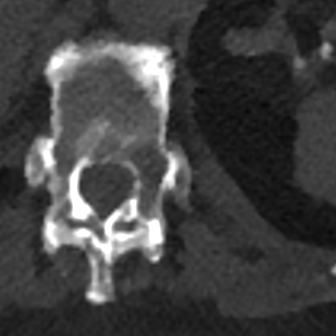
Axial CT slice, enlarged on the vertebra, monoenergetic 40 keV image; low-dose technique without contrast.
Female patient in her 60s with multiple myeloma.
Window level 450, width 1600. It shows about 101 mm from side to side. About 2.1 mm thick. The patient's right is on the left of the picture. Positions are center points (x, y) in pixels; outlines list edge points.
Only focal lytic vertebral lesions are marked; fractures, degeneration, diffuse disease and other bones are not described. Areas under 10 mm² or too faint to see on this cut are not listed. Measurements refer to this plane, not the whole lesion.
Region: thoracic spine.
Lesions:
19 x 10 mm focal lytic lesion, at center (147, 176).
In all, one focal lytic lesion on this image.